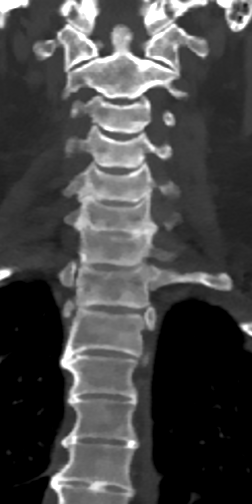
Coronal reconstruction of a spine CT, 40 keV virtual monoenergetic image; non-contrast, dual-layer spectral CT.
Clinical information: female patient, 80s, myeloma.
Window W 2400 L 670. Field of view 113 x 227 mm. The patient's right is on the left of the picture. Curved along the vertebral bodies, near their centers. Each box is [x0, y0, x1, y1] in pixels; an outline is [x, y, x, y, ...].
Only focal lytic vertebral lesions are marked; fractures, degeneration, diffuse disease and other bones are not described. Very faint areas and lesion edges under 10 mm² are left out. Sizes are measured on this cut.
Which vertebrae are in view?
Levels shown: C1 to T6.
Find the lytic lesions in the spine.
No lytic lesion is recorded on this cut.